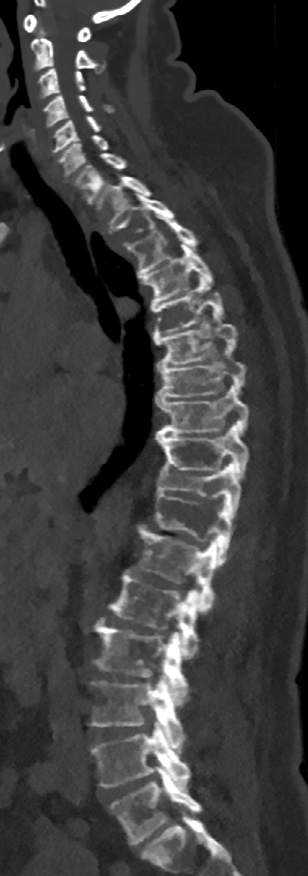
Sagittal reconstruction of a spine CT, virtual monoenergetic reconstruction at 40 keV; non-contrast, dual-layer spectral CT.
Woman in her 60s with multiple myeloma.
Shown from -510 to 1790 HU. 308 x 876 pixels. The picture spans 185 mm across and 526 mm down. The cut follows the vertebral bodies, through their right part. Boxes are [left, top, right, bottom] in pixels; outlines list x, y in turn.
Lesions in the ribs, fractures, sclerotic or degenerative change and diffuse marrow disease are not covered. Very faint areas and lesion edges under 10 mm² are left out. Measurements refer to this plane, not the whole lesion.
Vertebrae in view: C1 to L5.
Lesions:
- Focal lytic lesion, 0.5 x 0.3 cm, at [83, 175, 88, 182].
- Focal lytic lesion, 1.5 x 0.9 cm, at [98, 196, 114, 220].
- Focal lytic lesion, 1.8 x 1.4 cm, outline [134, 210, 138, 210, 141, 212, 141, 214, 148, 224, 148, 229, 137, 228, 132, 233, 121, 232, 121, 229, 126, 228, 129, 225].
- Focal lytic lesion, 1.5 x 1.1 cm, at [136, 243, 154, 265].
- Focal lytic lesion, 0.4 x 0.3 cm, at [163, 248, 169, 253].
- Focal lytic lesion, 0.7 x 0.6 cm, at [173, 265, 184, 274].
- Focal lytic lesion, 2.6 x 1.3 cm, at [159, 302, 196, 330].
- Focal lytic lesion, 0.6 x 0.4 cm, at [181, 345, 189, 351].
- Focal lytic lesion, 1.0 x 0.3 cm, at [193, 370, 208, 375].
- Focal lytic lesion, 2.7 x 1.5 cm, outline [187, 442, 203, 443, 206, 446, 211, 445, 213, 454, 216, 455, 216, 459, 209, 465, 203, 460, 196, 460, 191, 466, 188, 466, 185, 461, 172, 452, 173, 449, 184, 446].
- Focal lytic lesion, 1.2 x 0.8 cm, at [203, 479, 221, 494].
- Focal lytic lesion, 3.4 x 1.6 cm, outline [162, 499, 177, 500, 181, 503, 197, 506, 200, 518, 203, 521, 212, 518, 215, 519, 208, 524, 210, 527, 201, 537, 195, 530, 186, 526, 183, 522, 175, 519, 171, 521, 164, 520, 160, 510].
- Focal lytic lesion, 0.9 x 0.6 cm, at [149, 544, 163, 553].
- Focal lytic lesion, 1.5 x 0.8 cm, at [164, 546, 184, 568].
- Focal lytic lesion, 2.3 x 1.5 cm, seen as 3 separate areas, of which the first was measured, outline [147, 592, 162, 593, 164, 596, 159, 597, 157, 602, 150, 608, 150, 610, 154, 614, 153, 616, 151, 616, 147, 611, 143, 611, 136, 618, 133, 617, 131, 615, 134, 612, 128, 609, 129, 604, 134, 603, 137, 600, 144, 602, 144, 597], [157, 602, 172, 625] and [128, 583, 139, 595].
- Focal lytic lesion, 2.0 x 1.6 cm, at [128, 640, 154, 666].
- Focal lytic lesion, 1.5 x 0.8 cm, at [93, 687, 107, 710].
- Focal lytic lesion, 1.5 x 1.2 cm, at [131, 805, 153, 824].